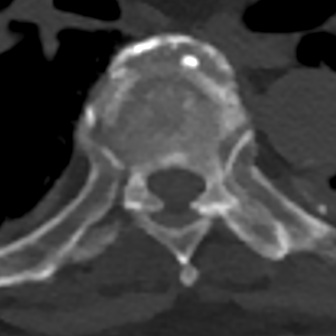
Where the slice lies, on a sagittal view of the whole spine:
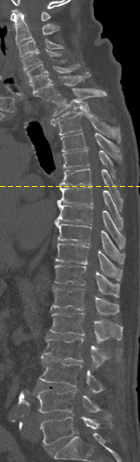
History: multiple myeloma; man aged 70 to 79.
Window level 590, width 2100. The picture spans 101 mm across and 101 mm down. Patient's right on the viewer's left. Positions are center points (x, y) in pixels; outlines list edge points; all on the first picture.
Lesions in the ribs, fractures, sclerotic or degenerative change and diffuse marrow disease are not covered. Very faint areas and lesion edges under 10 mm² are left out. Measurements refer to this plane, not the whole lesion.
First image: transverse CT image centered on the spine, 40 keV virtual monoenergetic image; non-contrast, dual-layer spectral CT.
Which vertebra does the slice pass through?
Levels in the slice: T6 and T7.
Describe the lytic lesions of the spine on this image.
No focal lytic lesion is marked on this image.